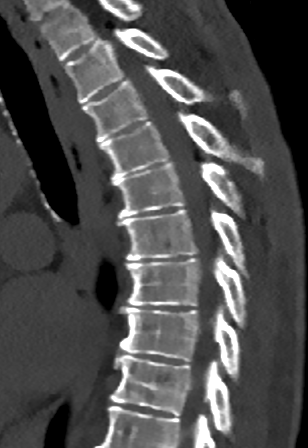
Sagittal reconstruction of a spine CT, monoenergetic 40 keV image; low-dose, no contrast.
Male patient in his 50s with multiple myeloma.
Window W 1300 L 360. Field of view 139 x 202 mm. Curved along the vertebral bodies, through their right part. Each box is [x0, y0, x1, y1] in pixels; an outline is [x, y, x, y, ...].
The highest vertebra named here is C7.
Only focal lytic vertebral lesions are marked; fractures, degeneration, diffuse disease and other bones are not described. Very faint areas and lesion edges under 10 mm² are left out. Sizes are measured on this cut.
The image shows C7 to T10.
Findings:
5 by 3 mm osteolytic lesion, at [164, 237, 170, 248].
5 by 3 mm osteolytic lesion, at [142, 324, 150, 331].
9 by 3 mm osteolytic lesion, at [122, 421, 130, 439].